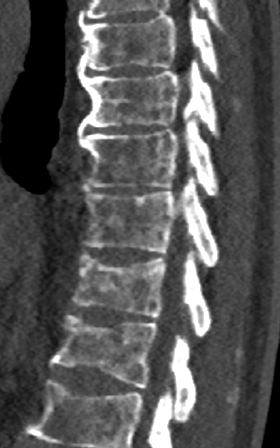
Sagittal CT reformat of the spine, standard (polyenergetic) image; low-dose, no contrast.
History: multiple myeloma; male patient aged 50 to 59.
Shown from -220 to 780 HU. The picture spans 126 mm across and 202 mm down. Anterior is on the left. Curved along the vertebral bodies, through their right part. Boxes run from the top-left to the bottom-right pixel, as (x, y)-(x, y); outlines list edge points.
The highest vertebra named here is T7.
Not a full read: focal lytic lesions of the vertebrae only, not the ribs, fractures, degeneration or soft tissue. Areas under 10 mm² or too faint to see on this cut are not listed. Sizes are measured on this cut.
The image shows T7 to L2.
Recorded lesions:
1.3 x 1.0 cm focal lytic lesion, at (124, 31)-(148, 58). Focal lytic lesion, 1.5 x 1.0 cm, seen as 3 separate areas, of which the first was measured, (118, 82)-(143, 114), (164, 90)-(173, 98) and (149, 111)-(159, 118). 2.6 x 1.9 cm focal lytic lesion, seen as 3 separate areas, of which the first was measured, outline (131, 139) (139, 141) (140, 144) (136, 149) (140, 153) (135, 157) (138, 162) (126, 163) (125, 156) (118, 155) (112, 165) (111, 173) (112, 177) (119, 182) (102, 182) (96, 177) (103, 157) (100, 143) (117, 141) (113, 145) (122, 146) (128, 144) (128, 141), (147, 135)-(157, 158) and (162, 131)-(169, 146). Focal lytic lesion, 1.5 x 1.3 cm, seen as 3 separate areas, of which the first was measured, (122, 201)-(150, 231), (99, 224)-(119, 242) and (96, 202)-(110, 215). 0.7 x 0.3 cm focal lytic lesion, at (111, 274)-(121, 286). Focal lytic lesion, 0.8 x 0.3 cm, at (71, 337)-(78, 354). 0.7 x 0.3 cm focal lytic lesion, at (115, 356)-(129, 362). Focal lytic lesion, 0.8 x 0.7 cm, at (125, 365)-(141, 380). 2.1 x 1.7 cm focal lytic lesion, seen as 2 separate areas, of which the first was measured, (44, 401)-(88, 442) and (101, 404)-(112, 418).
Total: nine focal lytic lesions. The largest measures 2.6 x 1.9 cm.